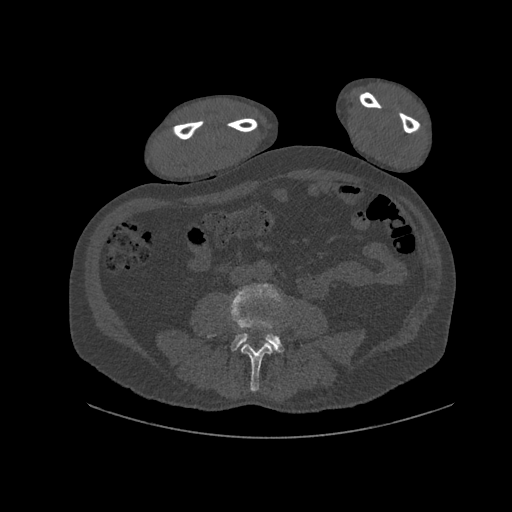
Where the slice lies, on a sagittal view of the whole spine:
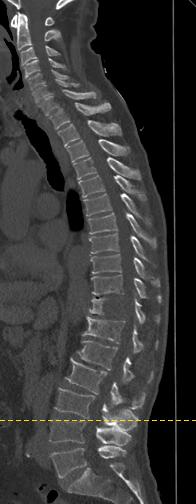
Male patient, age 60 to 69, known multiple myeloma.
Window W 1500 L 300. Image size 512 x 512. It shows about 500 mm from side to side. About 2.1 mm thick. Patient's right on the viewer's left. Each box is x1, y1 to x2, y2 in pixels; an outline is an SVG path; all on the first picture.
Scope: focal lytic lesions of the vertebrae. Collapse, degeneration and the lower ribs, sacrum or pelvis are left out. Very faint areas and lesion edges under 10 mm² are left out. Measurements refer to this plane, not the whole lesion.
First image: transverse CT image of the body, conventional reconstruction; unenhanced low-dose dual-energy scan.
Levels in the slice: L3 and L4.
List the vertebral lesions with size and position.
No focal lytic lesion is marked on this image.